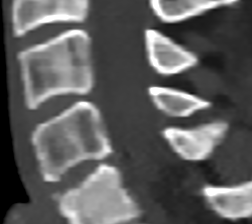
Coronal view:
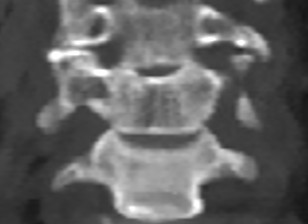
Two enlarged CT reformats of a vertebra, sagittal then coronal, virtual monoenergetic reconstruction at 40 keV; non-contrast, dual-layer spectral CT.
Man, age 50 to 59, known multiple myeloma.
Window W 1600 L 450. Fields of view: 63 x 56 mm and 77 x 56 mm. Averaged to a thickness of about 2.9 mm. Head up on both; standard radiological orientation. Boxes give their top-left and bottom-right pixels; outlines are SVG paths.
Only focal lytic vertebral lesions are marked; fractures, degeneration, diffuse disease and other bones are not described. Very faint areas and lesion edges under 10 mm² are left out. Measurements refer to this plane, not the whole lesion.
Cervical spine.
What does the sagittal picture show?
- Lytic lesion, 5 x 4 mm, at x1=48 y1=145 x2=63 y2=162.
- Lytic lesion, 9 x 3 mm, at x1=80 y1=114 x2=94 y2=149.
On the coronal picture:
- Lytic lesion, 5 x 4 mm, at x1=84 y1=78 x2=104 y2=97.
- Lytic lesion, 9 x 5 mm, at x1=140 y1=91 x2=160 y2=125.
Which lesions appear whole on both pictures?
Sagittal x1=80 y1=114 x2=94 y2=149 matches coronal x1=140 y1=91 x2=160 y2=125; AP 4 mm, transverse 5 mm, craniocaudal 9 mm.